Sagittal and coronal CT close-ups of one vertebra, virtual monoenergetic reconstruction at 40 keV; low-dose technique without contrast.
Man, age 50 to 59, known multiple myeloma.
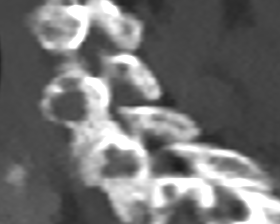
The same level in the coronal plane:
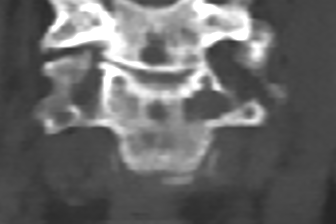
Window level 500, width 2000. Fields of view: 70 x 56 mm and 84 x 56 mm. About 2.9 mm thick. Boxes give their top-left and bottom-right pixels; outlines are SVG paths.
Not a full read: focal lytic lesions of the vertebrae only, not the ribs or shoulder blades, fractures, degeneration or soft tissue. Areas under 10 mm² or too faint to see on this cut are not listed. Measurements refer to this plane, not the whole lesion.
Region: cervical and thoracic spine.
The pictures are centered on C5. Also in view: C4, C6, C7 and T1.
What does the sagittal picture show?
1.0 x 0.8 cm osteolytic lesion, at x1=54 y1=80 x2=84 y2=120. Osteolytic lesion, 0.9 x 0.7 cm, at x1=101 y1=147 x2=135 y2=175.
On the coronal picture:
0.7 x 0.6 cm osteolytic lesion, at x1=142 y1=38 x2=166 y2=63. 0.5 x 0.4 cm osteolytic lesion, at x1=148 y1=103 x2=165 y2=121. Osteolytic lesion, 1.1 x 0.9 cm, at x1=181 y1=80 x2=219 y2=121.
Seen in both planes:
Sagittal x1=54 y1=80 x2=84 y2=120 matches coronal x1=181 y1=80 x2=219 y2=121; AP 8 mm, transverse 10 mm, craniocaudal 10 mm.